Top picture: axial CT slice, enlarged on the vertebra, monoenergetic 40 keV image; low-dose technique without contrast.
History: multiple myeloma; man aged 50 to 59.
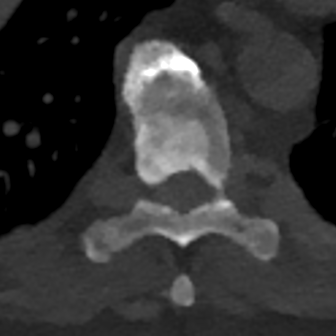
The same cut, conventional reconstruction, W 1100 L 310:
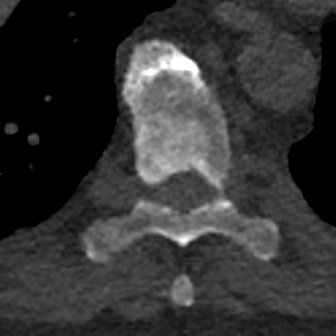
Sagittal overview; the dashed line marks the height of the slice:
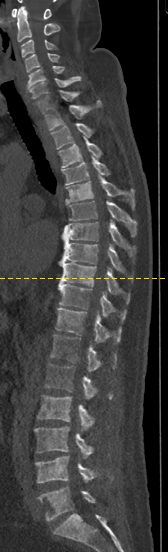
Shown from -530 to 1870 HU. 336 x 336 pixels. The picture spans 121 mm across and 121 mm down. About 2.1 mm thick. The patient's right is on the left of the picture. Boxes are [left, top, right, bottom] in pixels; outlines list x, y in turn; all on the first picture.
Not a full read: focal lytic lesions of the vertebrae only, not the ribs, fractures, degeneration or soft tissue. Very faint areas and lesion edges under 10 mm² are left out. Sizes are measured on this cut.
The slice cuts parts of T8 and T9.
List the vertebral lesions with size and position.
No focal lytic lesion is marked on this image.